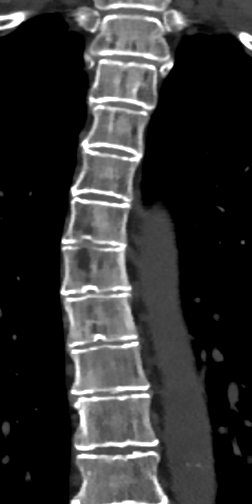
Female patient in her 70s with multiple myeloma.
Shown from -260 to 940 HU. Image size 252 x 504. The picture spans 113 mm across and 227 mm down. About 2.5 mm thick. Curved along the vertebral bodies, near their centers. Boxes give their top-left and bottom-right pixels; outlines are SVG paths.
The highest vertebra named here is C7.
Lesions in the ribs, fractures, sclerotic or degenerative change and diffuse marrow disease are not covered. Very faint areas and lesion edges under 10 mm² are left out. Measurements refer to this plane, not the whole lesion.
Spine CT, coronal reformat, monoenergetic 40 keV image; low-dose technique without contrast.
Vertebrae in view: C7 to T10.
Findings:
Lytic lesion, 8 by 6 mm, at x1=137 y1=88 x2=152 y2=100. 7 by 2 mm lytic lesion, at x1=131 y1=123 x2=136 y2=138. Lytic lesion, 9 by 5 mm, at x1=80 y1=171 x2=93 y2=188. Lytic lesion, 9 by 4 mm, at x1=74 y1=222 x2=92 y2=233. 12 by 7 mm lytic lesion, at x1=75 y1=248 x2=90 y2=272. 4 by 3 mm lytic lesion, at x1=91 y1=324 x2=97 y2=333. Lytic lesion, 6 by 3 mm, at x1=133 y1=466 x2=139 y2=479.
In all, seven lytic lesions on this image. Largest: 12 by 7 mm.